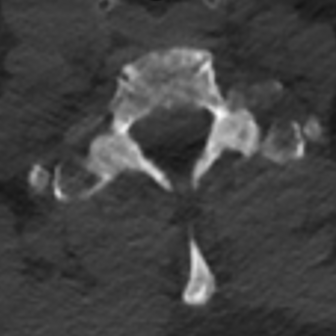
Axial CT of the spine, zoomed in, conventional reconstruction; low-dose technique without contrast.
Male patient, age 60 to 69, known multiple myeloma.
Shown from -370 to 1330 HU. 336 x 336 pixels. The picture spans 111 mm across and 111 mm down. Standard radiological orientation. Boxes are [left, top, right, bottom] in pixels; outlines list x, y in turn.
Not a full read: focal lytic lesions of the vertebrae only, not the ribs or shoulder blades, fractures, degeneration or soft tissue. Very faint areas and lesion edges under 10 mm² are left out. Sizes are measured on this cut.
Cervical and thoracic spine.
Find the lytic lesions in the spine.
No focal lytic lesion is marked on this image.